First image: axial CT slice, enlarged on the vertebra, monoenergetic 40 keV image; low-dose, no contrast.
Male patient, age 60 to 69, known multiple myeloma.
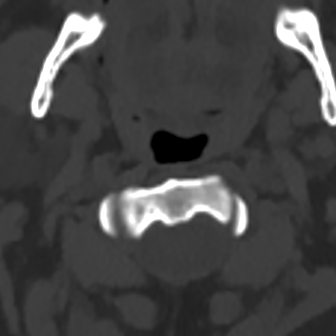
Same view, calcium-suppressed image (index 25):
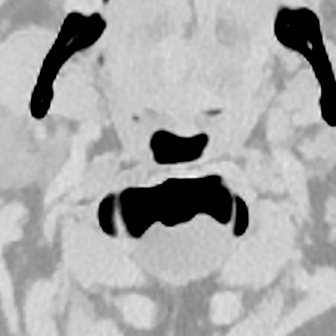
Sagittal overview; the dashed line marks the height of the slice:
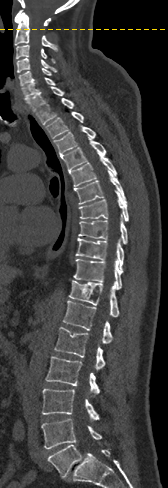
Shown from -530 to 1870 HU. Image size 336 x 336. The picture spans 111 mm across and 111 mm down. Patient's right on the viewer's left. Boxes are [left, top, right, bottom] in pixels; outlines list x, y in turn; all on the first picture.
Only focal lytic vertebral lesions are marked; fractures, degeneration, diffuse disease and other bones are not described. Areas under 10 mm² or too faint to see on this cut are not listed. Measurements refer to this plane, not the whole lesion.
The slice cuts parts of C1 and C2.
Vertebra: [118, 176, 231, 237].
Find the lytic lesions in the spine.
No focal lytic lesion is marked on this image.